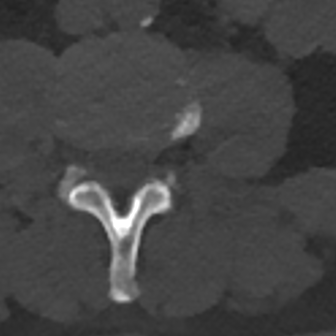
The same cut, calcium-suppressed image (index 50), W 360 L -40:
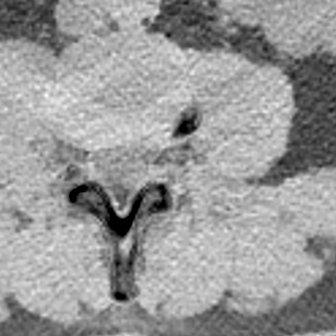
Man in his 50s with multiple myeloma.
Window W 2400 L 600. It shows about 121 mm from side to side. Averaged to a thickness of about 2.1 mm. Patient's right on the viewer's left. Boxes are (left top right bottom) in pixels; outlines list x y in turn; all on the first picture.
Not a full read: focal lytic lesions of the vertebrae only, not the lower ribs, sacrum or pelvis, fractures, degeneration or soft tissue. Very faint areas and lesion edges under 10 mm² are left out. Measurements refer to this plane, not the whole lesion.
First image: spine CT, axial close-up, 40 keV virtual monoenergetic image; low-dose technique without contrast.
Lumbar spine.
The vertebra's cross-section is at (67 108 199 302).
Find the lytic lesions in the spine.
No lytic lesion is recorded on this cut.